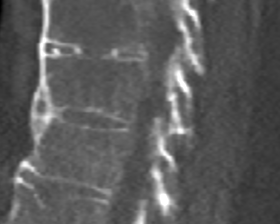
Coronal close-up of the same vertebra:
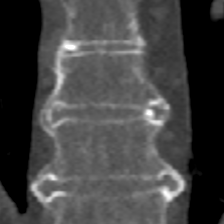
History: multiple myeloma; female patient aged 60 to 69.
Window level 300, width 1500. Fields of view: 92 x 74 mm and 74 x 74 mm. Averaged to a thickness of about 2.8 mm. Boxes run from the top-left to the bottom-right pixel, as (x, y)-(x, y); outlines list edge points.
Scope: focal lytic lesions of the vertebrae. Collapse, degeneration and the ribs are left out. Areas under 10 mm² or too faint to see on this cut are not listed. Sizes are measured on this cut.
Sagittal and coronal CT close-ups of one vertebra, conventional reconstruction; non-contrast, dual-layer spectral CT.
Region: thoracic spine.
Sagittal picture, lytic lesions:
- Partly shown osteolytic lesion, outline (54, 0) (119, 0) (133, 11) (133, 25) (121, 31) (108, 47) (86, 47) (81, 42) (67, 39) (52, 22) (51, 5).
- 23 by 13 mm osteolytic lesion, at (48, 59)-(116, 99).
- 14 by 7 mm osteolytic lesion, at (43, 126)-(65, 167).
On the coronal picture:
Partly shown osteolytic lesion, at (75, 0)-(117, 37).
20 by 13 mm osteolytic lesion, at (66, 59)-(122, 97).
14 by 5 mm osteolytic lesion, in 3 parts (size of the first), (101, 127)-(122, 168), (60, 126)-(76, 157) and (134, 133)-(145, 146).
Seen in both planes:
Sagittal (48, 59)-(116, 99) matches coronal (66, 59)-(122, 97); AP 23 mm, transverse 19 mm, craniocaudal 13 mm.